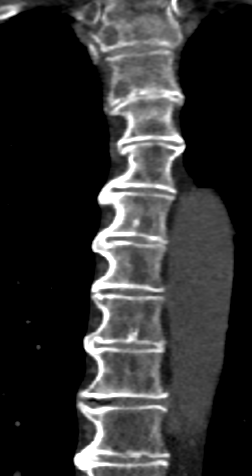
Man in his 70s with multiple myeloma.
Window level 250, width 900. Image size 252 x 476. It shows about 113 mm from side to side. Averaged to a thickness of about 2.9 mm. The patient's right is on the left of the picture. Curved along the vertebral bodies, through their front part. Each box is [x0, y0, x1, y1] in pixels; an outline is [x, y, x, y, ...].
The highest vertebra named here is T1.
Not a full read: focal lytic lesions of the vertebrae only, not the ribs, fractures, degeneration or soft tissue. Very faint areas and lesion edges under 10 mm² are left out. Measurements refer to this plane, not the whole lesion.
Coronal CT reformat of the spine, conventional image; non-contrast, dual-layer spectral CT.
The image shows T1 to T10.
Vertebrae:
T1: [94, 0, 182, 50]
T2: [107, 50, 180, 104]
T3: [116, 95, 182, 145]
T4: [103, 143, 182, 191]
T5: [95, 192, 173, 242]
T6: [92, 242, 165, 291]
T7: [86, 294, 165, 345]
T8: [79, 346, 167, 397]
T9: [75, 405, 167, 459]
T10: [75, 461, 167, 475]
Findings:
9 by 7 mm focal osteolytic lesion, at [103, 26, 117, 44]. 17 by 6 mm focal osteolytic lesion, at [129, 6, 165, 19]. Focal osteolytic lesion, 6 by 3 mm, at [133, 28, 142, 38]. 8 by 6 mm focal osteolytic lesion, at [113, 81, 128, 96]. 8 by 3 mm focal osteolytic lesion, at [146, 124, 162, 131]. 16 by 8 mm focal osteolytic lesion, at [144, 145, 160, 179]. Focal osteolytic lesion, 8 by 6 mm, at [139, 216, 152, 232]. 16 by 8 mm focal osteolytic lesion, at [130, 249, 147, 283]. Focal osteolytic lesion, 5 by 3 mm, at [139, 327, 145, 338]. 9 by 6 mm focal osteolytic lesion, at [142, 301, 154, 319]. Focal osteolytic lesion, 14 by 12 mm, outline [116, 353, 135, 356, 138, 365, 138, 368, 135, 371, 131, 371, 129, 370, 129, 366, 125, 364, 123, 366, 123, 375, 120, 380, 113, 370, 113, 363, 111, 361, 108, 362]. Focal osteolytic lesion, 21 by 18 mm, at [107, 413, 149, 452].
In all, twelve focal osteolytic lesions on this image. Largest: 21 by 18 mm.